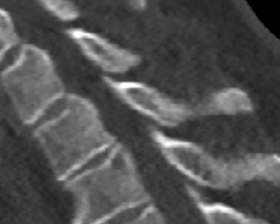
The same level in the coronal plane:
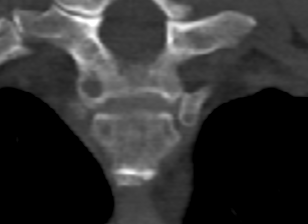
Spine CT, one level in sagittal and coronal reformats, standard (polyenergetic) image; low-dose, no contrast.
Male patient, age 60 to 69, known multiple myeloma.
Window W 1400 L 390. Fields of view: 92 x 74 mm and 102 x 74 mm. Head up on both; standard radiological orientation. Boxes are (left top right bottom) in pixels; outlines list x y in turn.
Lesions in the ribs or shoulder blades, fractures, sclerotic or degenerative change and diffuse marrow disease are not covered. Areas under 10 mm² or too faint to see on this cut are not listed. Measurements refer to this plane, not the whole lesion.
Region: cervical and thoracic spine.
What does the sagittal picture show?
| Label | Size on this cut | Position |
|---|---|---|
| focal osteolytic lesion | 0.8 x 0.4 cm | (45 135 63 152) |
| focal osteolytic lesion | 1.0 x 0.6 cm | (91 191 115 212) |
| focal osteolytic lesion | 0.4 x 0.3 cm | (111 157 122 168) |
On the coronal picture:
| Finding | Size | Location |
|---|---|---|
| focal osteolytic lesion | 0.7 x 0.6 cm | (83 77 101 97) |
| focal osteolytic lesion | 0.4 x 0.3 cm | (99 125 110 135) |
| focal osteolytic lesion | 0.8 x 0.5 cm | (151 125 169 146) |
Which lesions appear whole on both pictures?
The lesion at (45 135 63 152) (sagittal) is the one at (151 125 169 146) (coronal): 6 mm front to back, 6 mm side to side, 7 mm tall.